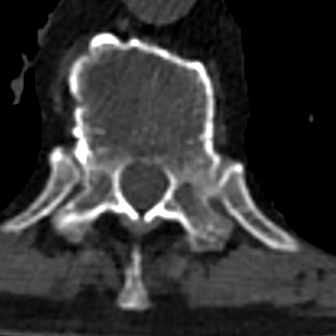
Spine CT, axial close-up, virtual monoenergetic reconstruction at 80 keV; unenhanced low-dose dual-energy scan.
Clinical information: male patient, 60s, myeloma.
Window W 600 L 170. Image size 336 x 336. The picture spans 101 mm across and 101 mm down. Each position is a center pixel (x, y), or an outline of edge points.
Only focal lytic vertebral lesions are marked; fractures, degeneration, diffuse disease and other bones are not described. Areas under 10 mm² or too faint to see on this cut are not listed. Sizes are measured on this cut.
Thoracic spine.
The slice cuts parts of T10 and T11.
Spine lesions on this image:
| Label | Size on this cut | Position |
|---|---|---|
| osteolytic lesion | 42 x 32 mm | outline (131, 48) (172, 63) (205, 96) (205, 103) (193, 109) (202, 116) (197, 138) (202, 148) (181, 166) (168, 164) (165, 153) (133, 156) (132, 145) (141, 142) (133, 128) (124, 145) (109, 140) (95, 148) (89, 144) (104, 131) (84, 119) (89, 104) (81, 103) (83, 74) (104, 50) (123, 55) |
| osteolytic lesion | 6 x 5 mm | center (102, 186) |
| osteolytic lesion | 7 x 6 mm | center (183, 194) |